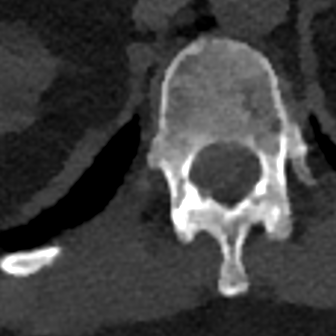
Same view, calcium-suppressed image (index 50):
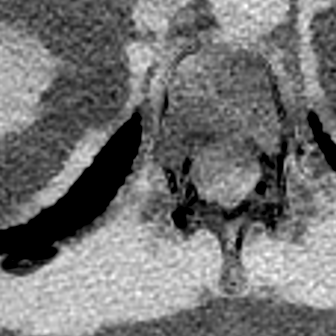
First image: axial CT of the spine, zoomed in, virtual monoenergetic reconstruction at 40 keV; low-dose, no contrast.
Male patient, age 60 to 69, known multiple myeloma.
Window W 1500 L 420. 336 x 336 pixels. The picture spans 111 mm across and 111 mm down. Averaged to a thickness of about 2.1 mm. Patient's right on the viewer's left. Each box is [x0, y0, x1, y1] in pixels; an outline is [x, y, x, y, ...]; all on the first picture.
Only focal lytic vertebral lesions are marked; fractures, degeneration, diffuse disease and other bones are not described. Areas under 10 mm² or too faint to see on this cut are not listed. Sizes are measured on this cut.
Thoracic spine.
The vertebra's cross-section is at [150, 38, 297, 240].
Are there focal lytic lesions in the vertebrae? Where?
| Finding | Size | Location |
|---|---|---|
| focal osteolytic lesion | 8 x 6 mm | [177, 58, 199, 77] |